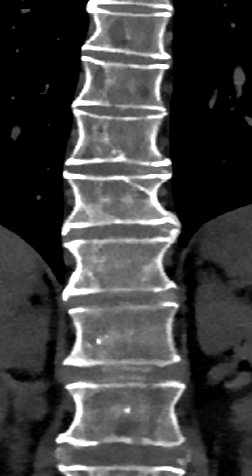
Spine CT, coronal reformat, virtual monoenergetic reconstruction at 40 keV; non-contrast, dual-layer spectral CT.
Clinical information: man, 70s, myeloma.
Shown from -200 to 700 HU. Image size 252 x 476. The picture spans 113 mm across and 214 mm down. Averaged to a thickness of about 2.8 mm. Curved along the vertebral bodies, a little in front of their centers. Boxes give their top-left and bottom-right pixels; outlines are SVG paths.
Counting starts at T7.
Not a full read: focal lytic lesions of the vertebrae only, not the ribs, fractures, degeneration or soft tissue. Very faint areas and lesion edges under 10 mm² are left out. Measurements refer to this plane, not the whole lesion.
Levels shown: T7 to L3.
Spine lesions on this image:
[{"label": "lytic lesion", "size": "1.2 x 0.8 cm", "location": "x1=107 y1=21 x2=126 y2=46"},
{"label": "lytic lesion", "size": "0.4 x 0.3 cm", "location": "x1=141 y1=89 x2=148 y2=97"}]